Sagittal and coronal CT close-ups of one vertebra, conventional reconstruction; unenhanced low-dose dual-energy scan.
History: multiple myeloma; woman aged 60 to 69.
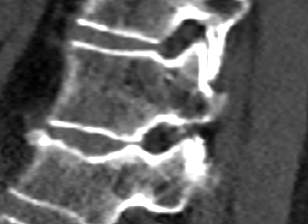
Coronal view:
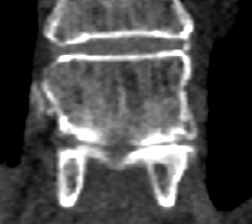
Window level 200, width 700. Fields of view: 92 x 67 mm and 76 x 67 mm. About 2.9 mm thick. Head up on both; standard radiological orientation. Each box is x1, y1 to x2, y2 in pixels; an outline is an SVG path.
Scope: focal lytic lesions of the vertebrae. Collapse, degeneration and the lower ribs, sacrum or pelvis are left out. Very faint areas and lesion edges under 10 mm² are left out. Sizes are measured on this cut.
Thoracic spine.
Centered on T11. Neighbors in view: T10 and T12.
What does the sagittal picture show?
Partly shown osteolytic lesion, outline M123 0H164L161 4H143L137 8V15L146 20L143 26L125 23L121 14L126 13L128 7Z. 9 x 6 mm osteolytic lesion, at x1=123 y1=62 x2=143 y2=91. 10 x 5 mm osteolytic lesion, at x1=113 y1=166 x2=133 y2=196.
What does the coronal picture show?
Osteolytic lesion, partly shown, outline M151 0H173L170 7L176 17L171 25H160L155 22L164 17V7L142 5V2L149 3Z. 10 x 6 mm osteolytic lesion, outline M162 62L171 63L166 71L170 88L167 93L163 86H155L151 79L152 74H161Z. 5 x 4 mm osteolytic lesion, at x1=154 y1=164 x2=166 y2=179.
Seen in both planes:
The lesion at x1=123 y1=62 x2=143 y2=91 (sagittal) is the one at x1=151 y1=62 x2=171 y2=93 (coronal): 6 mm front to back, 6 mm side to side, 9 mm tall.
Sagittal x1=113 y1=166 x2=133 y2=196 matches coronal x1=154 y1=164 x2=166 y2=179; AP 6 mm, transverse 4 mm, craniocaudal 9 mm.